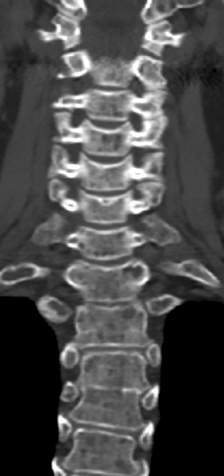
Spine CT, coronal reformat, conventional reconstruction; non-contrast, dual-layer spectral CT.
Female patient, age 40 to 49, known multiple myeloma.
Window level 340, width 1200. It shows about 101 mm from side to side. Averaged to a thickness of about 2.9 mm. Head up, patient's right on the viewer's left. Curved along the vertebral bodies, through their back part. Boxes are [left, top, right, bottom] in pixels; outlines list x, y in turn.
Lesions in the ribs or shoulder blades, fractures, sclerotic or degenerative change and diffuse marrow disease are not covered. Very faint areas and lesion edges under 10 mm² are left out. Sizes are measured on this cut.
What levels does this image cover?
The image shows C1 to T5.
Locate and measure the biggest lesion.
Focal osteolytic lesion, 10 x 3 mm, at [95, 248, 116, 254].
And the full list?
- Focal osteolytic lesion, 7 x 3 mm, at [115, 134, 124, 148].
- Focal osteolytic lesion, 10 x 3 mm, at [95, 248, 116, 254].
- Focal osteolytic lesion, 8 x 4 mm, at [123, 266, 140, 276].
- Focal osteolytic lesion, 6 x 4 mm, at [121, 308, 133, 318].
- Focal osteolytic lesion, 7 x 5 mm, at [109, 377, 122, 387].
- Focal osteolytic lesion, 5 x 4 mm, at [85, 436, 94, 445].
- Focal osteolytic lesion, 8 x 4 mm, at [115, 457, 126, 471].